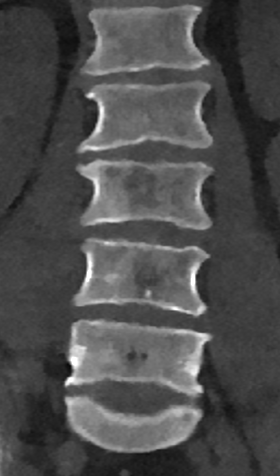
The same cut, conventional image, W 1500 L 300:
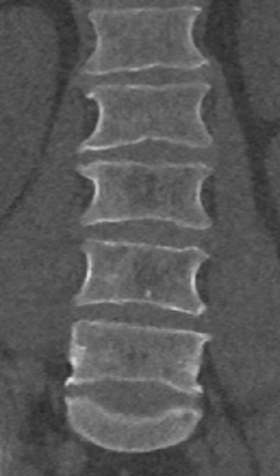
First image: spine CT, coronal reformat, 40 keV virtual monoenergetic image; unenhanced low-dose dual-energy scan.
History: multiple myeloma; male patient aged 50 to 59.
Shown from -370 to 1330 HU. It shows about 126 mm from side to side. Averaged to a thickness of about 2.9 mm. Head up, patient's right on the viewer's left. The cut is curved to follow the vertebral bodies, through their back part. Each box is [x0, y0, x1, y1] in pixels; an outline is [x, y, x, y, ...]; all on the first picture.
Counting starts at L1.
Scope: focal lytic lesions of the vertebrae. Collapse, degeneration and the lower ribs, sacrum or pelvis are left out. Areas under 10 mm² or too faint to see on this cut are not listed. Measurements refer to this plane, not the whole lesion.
Levels shown: L1 to L5.
Lesions:
13 x 10 mm osteolytic lesion, at [135, 268, 161, 293].
Total: one osteolytic lesion.